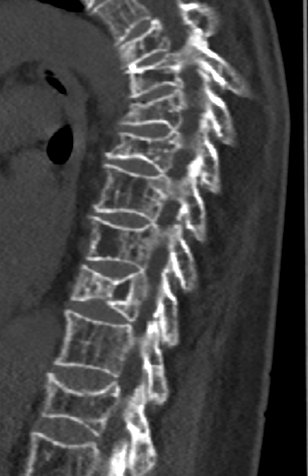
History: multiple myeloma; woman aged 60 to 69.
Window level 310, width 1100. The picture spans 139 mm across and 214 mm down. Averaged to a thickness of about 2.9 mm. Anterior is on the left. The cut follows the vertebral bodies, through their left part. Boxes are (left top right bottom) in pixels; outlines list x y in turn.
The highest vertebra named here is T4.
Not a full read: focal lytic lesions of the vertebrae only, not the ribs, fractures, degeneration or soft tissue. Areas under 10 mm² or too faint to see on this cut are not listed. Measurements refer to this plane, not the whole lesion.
Sagittal reconstruction of a spine CT, conventional reconstruction; unenhanced low-dose dual-energy scan.
Vertebrae in view: T4 to L2.
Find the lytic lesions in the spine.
Lytic lesion, 9 x 5 mm, at (110 9 123 23). Lytic lesion, 7 x 6 mm, at (144 37 157 50). Lytic lesion, 17 x 5 mm, at (136 70 173 80). 7 x 4 mm lytic lesion, seen as 2 separate areas, of which the first was measured, (164 112 178 122) and (144 110 157 118). 7 x 6 mm lytic lesion, at (135 141 149 153). Lytic lesion, 18 x 12 mm, seen as 3 separate areas, of which the first was measured, outline (116 173 123 173 133 178 143 178 145 180 143 197 139 200 137 207 132 207 130 205 131 191 129 189 121 191 120 185 114 183), (105 189 114 206) and (118 196 126 205). 16 x 10 mm lytic lesion, at (97 225 119 255). Lytic lesion, 10 x 6 mm, at (114 281 128 298). 14 x 7 mm lytic lesion, seen as 4 separate areas, of which the first was measured, (67 332 83 361), (86 345 93 364), (86 324 93 337) and (99 349 106 361). Lytic lesion, 9 x 6 mm, seen as 2 separate areas, of which the first was measured, (64 396 80 412) and (55 392 62 408). Lytic lesion, 5 x 4 mm, at (101 397 111 405). Lytic lesion, partly visible, at (34 439 76 475).
In all, twelve lytic lesions on this image.